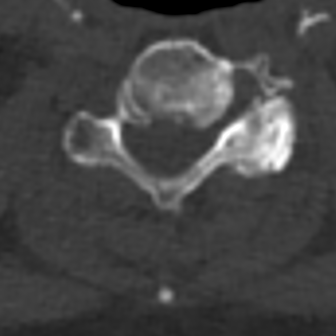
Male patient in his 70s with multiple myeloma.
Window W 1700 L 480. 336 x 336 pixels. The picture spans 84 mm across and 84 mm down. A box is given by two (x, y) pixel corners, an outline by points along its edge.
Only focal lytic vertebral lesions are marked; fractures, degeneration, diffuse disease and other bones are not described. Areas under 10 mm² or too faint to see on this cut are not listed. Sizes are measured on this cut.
Axial CT of the spine, zoomed in, standard (polyenergetic) image; non-contrast, dual-layer spectral CT.
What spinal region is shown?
The slice lies in the cervical spine.
Levels in the slice: C4 and C5.
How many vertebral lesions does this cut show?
One osteolytic lesion.
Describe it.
- 5 x 4 mm osteolytic lesion, at (74, 128)-(88, 146).